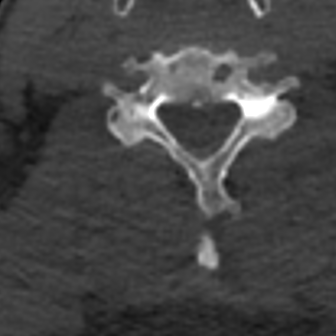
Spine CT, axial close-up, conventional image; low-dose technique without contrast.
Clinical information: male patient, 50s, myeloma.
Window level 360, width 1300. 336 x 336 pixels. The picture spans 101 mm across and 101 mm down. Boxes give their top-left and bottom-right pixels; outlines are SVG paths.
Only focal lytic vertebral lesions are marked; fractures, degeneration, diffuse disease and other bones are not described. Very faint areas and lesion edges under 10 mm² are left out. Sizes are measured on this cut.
Cervical spine.
Levels in the slice: C5 and C6.
Vertebra: x1=101 y1=44 x2=298 y2=216.
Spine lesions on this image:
[{"label": "focal osteolytic lesion", "size": "6 mm", "location": "x1=213 y1=64 x2=230 y2=81"}]